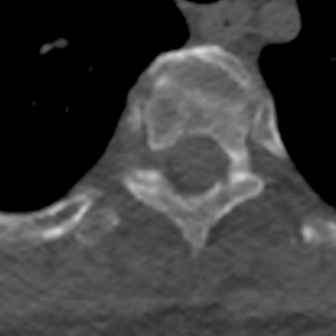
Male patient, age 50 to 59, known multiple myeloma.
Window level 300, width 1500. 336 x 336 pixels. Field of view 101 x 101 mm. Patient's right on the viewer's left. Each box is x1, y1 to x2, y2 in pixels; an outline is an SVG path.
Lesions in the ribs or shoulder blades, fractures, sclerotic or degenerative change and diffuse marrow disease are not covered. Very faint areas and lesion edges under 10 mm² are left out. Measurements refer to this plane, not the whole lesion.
Axial CT of the spine, zoomed in, conventional reconstruction; non-contrast, dual-layer spectral CT.
Thoracic spine.
Recorded lesions:
| Finding | Size | Location |
|---|---|---|
| lytic lesion | 11 by 6 mm | x1=157 y1=98 x2=175 y2=133 |